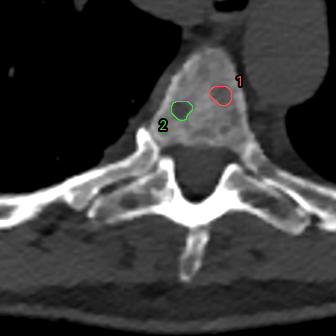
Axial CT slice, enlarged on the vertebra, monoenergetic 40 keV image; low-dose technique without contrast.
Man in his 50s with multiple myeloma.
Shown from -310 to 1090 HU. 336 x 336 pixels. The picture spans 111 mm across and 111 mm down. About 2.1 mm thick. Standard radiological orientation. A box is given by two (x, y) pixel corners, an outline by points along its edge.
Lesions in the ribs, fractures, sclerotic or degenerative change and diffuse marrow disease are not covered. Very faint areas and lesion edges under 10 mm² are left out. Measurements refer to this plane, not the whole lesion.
Thoracic spine.
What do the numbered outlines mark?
1. 7 x 6 mm osteolytic lesion, at (210, 87)-(230, 104).
2. 7 x 6 mm osteolytic lesion, at (172, 102)-(191, 119).